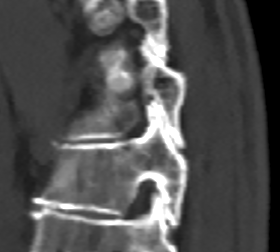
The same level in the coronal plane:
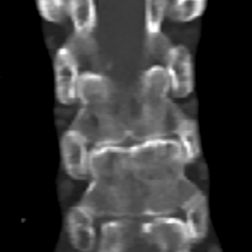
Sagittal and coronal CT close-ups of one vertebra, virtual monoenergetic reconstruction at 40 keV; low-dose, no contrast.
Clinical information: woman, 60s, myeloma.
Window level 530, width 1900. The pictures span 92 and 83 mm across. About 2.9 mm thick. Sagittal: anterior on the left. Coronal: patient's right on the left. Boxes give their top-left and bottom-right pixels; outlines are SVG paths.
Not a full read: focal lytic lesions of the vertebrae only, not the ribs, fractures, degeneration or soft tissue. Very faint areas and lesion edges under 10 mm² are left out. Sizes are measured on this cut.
Thoracic spine.
Centered on T7. Also in view: T6, T8 and T9.
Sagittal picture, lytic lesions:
- 8 mm lytic lesion, at x1=113 y1=110 x2=132 y2=129.
- 9 mm lytic lesion, at x1=83 y1=227 x2=102 y2=250.
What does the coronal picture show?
7 mm lytic lesion, at x1=164 y1=109 x2=175 y2=128.
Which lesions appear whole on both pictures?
The lesion at x1=113 y1=110 x2=132 y2=129 (sagittal) is the one at x1=164 y1=109 x2=175 y2=128 (coronal): 6 mm front to back, 4 mm side to side, 6 mm tall.